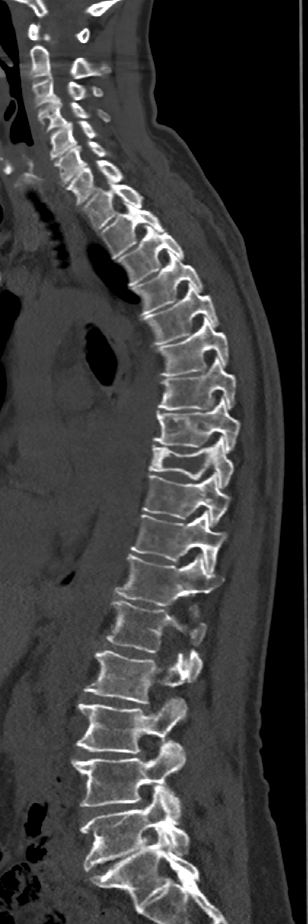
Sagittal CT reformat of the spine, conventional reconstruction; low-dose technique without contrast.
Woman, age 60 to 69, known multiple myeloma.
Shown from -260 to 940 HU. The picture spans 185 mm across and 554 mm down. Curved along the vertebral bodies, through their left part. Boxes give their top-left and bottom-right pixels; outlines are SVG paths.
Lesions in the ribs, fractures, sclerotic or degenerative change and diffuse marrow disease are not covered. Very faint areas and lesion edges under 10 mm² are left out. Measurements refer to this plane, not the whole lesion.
Vertebrae in view: C1 to L5.
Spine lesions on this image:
Lytic lesion, 7 x 5 mm, at x1=168 y1=420 x2=177 y2=428. 5 x 4 mm lytic lesion, at x1=198 y1=423 x2=204 y2=429. Lytic lesion, 26 x 12 mm, outline M202 454H204V460L201 466L194 473L181 467L163 466V460L172 455L177 458H191Z. Lytic lesion, 5 x 3 mm, at x1=208 y1=536 x2=216 y2=540.
Summary: four lytic lesions. The largest measures 26 x 12 mm.